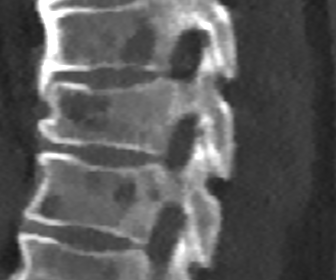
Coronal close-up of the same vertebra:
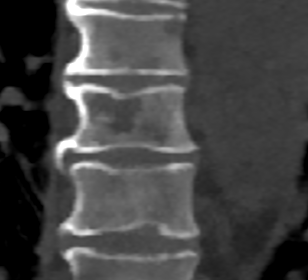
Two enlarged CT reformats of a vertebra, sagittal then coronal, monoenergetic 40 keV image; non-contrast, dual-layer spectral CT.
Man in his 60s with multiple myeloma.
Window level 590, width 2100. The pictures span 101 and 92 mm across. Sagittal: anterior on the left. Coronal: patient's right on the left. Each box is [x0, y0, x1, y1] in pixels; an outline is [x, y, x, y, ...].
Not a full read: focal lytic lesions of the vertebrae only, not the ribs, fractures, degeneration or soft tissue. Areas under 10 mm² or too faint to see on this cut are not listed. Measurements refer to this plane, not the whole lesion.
The pictures show the thoracic spine.
The pictures are centered on T8. Also in view: T7, T9 and T10.
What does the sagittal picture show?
[{"label": "focal lytic lesion", "size": "14 x 9 mm", "location": "[120, 18, 154, 64]"},
{"label": "focal lytic lesion", "size": "16 x 10 mm", "location": "[61, 92, 108, 129]"},
{"label": "focal lytic lesion", "size": "8 x 5 mm", "location": "[39, 192, 60, 217]"},
{"label": "focal lytic lesion", "size": "5 x 4 mm", "location": "[87, 171, 99, 183]"},
{"label": "focal lytic lesion", "size": "8 x 6 mm", "location": "[113, 182, 135, 208]"}]
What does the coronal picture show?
[{"label": "focal lytic lesion", "size": "5 x 3 mm", "location": "[141, 59, 158, 68]"},
{"label": "focal lytic lesion", "size": "6 x 5 mm", "location": "[164, 16, 182, 34]"},
{"label": "focal lytic lesion", "size": "16 x 12 mm", "location": "[89, 93, 140, 134]"},
{"label": "focal lytic lesion", "size": "8 x 4 mm", "location": "[142, 125, 166, 143]"},
{"label": "focal lytic lesion", "size": "5 x 3 mm", "location": "[111, 175, 126, 186]"},
{"label": "focal lytic lesion", "size": "6 x 4 mm", "location": "seen as 2 separate areas, of which the first was measured, [155, 190, 170, 208] and [145, 211, 162, 220]"},
{"label": "focal lytic lesion", "size": "partly visible", "location": "[79, 257, 120, 279]"}]
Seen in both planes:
The lesion at [61, 92, 108, 129] (sagittal) is the one at [89, 93, 140, 134] (coronal): 14 mm front to back, 15 mm side to side, 12 mm tall.
The lesion at [87, 171, 99, 183] (sagittal) is the one at [111, 175, 126, 186] (coronal): 4 mm front to back, 5 mm side to side, 4 mm tall.